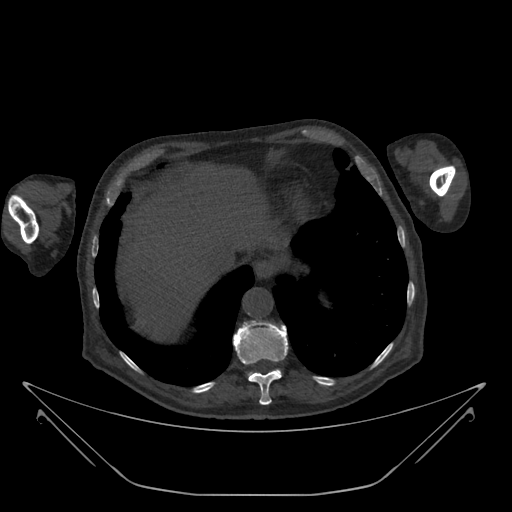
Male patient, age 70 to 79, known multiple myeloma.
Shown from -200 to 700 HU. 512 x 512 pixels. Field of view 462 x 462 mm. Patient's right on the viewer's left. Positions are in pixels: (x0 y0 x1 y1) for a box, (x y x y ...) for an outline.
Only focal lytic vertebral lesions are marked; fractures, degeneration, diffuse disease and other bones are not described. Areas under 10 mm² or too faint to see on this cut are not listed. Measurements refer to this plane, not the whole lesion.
Transverse CT image of the body, conventional reconstruction; low-dose technique without contrast.
Region: thoracic spine.
The slice passes through T11.
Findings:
No lytic lesion is recorded on this cut.